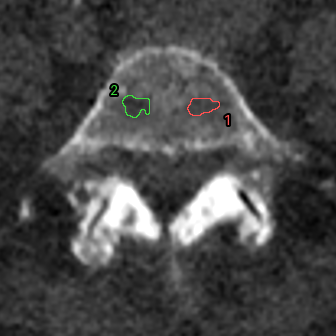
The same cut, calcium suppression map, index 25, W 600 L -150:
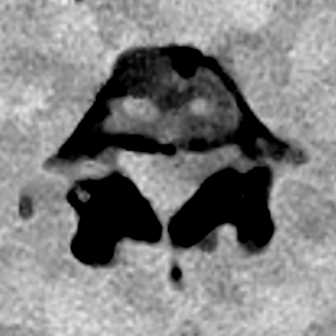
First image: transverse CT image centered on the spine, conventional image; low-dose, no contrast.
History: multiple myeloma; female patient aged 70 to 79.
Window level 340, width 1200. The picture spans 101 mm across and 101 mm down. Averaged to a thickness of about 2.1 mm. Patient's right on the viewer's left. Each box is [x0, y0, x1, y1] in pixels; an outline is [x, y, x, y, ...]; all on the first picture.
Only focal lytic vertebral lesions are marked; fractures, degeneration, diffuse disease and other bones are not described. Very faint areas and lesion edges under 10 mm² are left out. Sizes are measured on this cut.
Region: lumbar spine.
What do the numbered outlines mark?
1. Lytic lesion, 0.9 x 0.5 cm, outline [193, 99, 209, 99, 218, 105, 208, 111, 193, 114, 188, 108].
2. Lytic lesion, 0.8 x 0.6 cm, outline [128, 96, 147, 99, 148, 112, 141, 108, 135, 116, 128, 114, 123, 102].